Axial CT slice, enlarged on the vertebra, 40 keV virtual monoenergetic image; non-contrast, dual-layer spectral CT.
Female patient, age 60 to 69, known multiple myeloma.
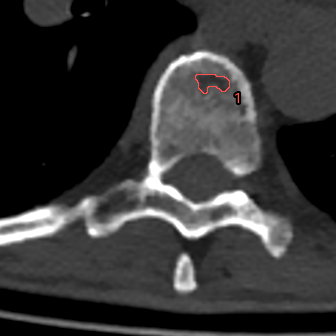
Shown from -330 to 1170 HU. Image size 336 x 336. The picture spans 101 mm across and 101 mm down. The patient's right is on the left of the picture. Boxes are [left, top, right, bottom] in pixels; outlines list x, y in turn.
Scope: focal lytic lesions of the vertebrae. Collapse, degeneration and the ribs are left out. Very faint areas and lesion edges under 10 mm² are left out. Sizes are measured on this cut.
The slice lies in the thoracic spine.
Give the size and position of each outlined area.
1. 10 by 5 mm focal lytic lesion, at [196, 75, 228, 92].